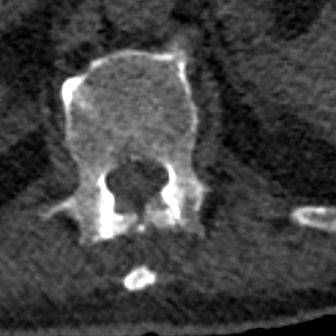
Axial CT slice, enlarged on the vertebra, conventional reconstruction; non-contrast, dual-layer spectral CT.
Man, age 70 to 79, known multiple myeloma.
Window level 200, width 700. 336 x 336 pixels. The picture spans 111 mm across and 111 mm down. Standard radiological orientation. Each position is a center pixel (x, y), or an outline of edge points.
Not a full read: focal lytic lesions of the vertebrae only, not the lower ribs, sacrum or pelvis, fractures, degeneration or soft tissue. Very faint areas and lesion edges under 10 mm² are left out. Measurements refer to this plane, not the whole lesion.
Region: thoracic and lumbar spine.
The slice cuts parts of T12 and L1.
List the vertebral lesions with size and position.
No focal lytic lesion is marked on this image.